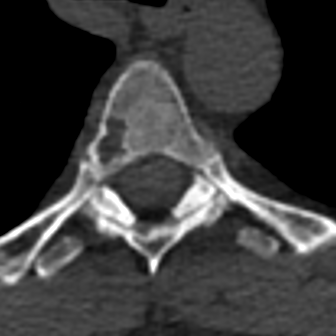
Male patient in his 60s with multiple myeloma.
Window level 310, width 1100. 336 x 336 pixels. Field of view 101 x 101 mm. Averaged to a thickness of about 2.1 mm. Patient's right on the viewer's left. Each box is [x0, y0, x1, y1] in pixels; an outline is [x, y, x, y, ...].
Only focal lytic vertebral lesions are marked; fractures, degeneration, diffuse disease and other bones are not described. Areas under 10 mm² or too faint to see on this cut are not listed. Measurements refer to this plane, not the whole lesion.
Spine CT, axial close-up, standard (polyenergetic) image; low-dose technique without contrast.
Thoracic spine.
Vertebra: [90, 61, 225, 271].
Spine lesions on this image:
Focal lytic lesion, 1.4 x 0.8 cm, at [96, 119, 124, 163].
Summary: one focal lytic lesion.